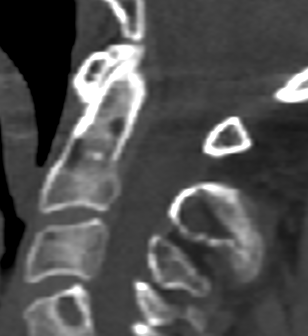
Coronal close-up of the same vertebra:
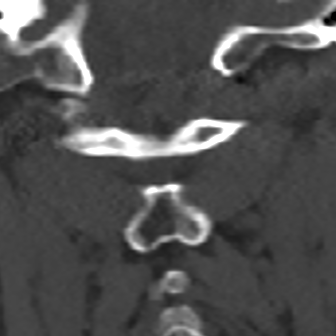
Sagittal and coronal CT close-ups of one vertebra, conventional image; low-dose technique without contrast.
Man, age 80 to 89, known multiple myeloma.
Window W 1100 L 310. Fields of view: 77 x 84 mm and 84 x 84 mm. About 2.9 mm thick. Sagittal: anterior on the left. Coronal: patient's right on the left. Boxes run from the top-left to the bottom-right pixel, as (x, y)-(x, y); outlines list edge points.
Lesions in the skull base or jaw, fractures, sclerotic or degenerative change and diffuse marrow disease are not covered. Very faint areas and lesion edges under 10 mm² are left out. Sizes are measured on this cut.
Cervical spine.
Centered on C2. Also in view: C1, C3, C4 and C5.
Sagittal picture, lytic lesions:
- Osteolytic lesion, 9 mm, outline (76, 139) (84, 144) (78, 151) (80, 159) (68, 171) (66, 162).
- Osteolytic lesion, 9 mm, outline (200, 204) (209, 206) (220, 233) (208, 233) (192, 221) (191, 214).
- Osteolytic lesion, 8 mm, outline (61, 297) (73, 299) (81, 313) (79, 323) (69, 325) (59, 314).
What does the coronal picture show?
Osteolytic lesion, 9 mm, outline (160, 205) (166, 207) (170, 219) (166, 229) (148, 236) (144, 231).
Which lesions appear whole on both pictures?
Sagittal (191, 204)-(221, 234) matches coronal (144, 205)-(170, 236); AP 8 mm, transverse 7 mm, craniocaudal 8 mm.